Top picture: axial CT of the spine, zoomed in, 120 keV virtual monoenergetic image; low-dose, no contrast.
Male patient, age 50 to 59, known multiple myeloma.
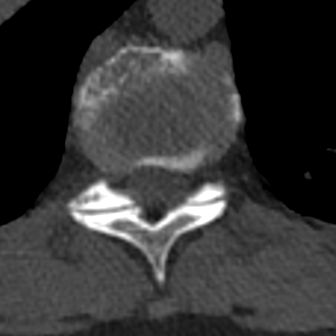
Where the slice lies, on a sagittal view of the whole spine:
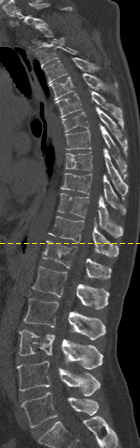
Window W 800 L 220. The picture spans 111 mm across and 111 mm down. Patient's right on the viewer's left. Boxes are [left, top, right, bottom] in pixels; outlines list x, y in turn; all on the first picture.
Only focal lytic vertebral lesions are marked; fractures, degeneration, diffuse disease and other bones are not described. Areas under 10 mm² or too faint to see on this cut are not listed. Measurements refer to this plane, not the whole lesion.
The slice cuts parts of T11 and T12.
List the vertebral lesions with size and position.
[{"label": "osteolytic lesion", "size": "15 x 7 mm", "location": "outline [127, 53, 156, 57, 146, 69, 142, 69, 141, 63, 133, 58, 128, 64, 128, 71, 117, 74, 115, 68, 120, 58]"}]